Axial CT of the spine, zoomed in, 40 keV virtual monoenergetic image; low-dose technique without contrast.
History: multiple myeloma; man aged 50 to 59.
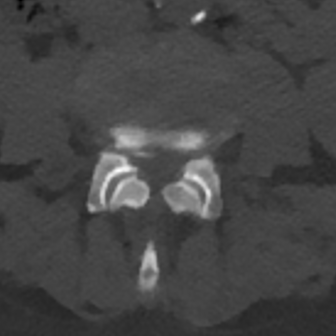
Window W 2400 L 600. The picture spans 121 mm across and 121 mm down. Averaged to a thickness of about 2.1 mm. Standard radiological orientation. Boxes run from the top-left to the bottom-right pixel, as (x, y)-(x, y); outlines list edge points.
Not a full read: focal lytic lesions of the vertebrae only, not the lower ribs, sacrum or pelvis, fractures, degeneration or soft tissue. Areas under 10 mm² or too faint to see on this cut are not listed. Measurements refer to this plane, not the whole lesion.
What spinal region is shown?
Region: lumbar spine.
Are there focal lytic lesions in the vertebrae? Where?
No lytic lesion is recorded on this cut.